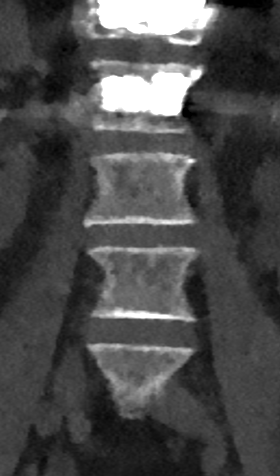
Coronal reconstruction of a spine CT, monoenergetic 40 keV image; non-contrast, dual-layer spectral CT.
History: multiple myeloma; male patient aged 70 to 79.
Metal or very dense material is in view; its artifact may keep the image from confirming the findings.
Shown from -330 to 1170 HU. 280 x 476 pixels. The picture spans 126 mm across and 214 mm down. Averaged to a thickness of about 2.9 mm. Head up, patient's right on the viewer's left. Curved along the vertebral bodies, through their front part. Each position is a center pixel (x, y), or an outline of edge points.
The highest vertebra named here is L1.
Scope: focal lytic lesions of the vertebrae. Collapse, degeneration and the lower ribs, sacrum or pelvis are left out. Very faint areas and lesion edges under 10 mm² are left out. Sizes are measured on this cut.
The image shows L1 to L5.
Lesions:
No lytic lesion is recorded on this cut.